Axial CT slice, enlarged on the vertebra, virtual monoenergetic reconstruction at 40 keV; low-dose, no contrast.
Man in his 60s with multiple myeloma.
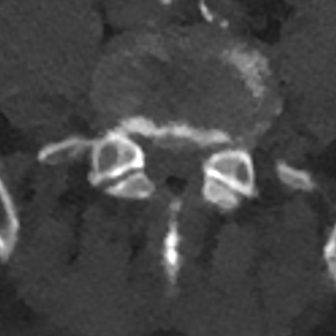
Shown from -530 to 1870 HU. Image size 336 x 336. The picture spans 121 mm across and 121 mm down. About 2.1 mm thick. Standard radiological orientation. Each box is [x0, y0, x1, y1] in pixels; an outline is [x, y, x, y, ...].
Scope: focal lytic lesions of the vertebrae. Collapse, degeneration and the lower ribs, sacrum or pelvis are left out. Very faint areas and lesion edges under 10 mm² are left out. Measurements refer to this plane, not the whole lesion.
Lumbar spine.
Levels in the slice: L4 and L5.
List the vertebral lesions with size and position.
No lytic lesion was outlined on this cut.